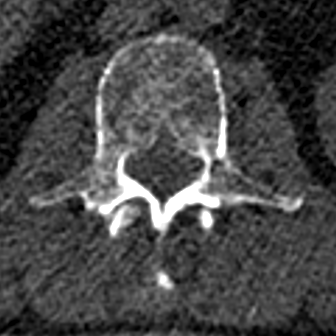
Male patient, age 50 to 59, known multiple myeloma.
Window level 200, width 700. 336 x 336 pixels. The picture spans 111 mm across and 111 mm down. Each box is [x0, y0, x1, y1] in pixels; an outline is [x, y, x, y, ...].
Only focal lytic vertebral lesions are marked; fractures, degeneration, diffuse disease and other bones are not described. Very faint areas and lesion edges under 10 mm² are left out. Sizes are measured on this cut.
Spine CT, axial close-up, standard (polyenergetic) image; low-dose, no contrast.
Region: lumbar spine.
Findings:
Lytic lesion, 0.6 x 0.3 cm, at [71, 177, 86, 190]. 1.2 x 0.9 cm lytic lesion, at [104, 68, 137, 102]; about 60 HU inside. 0.9 x 0.6 cm lytic lesion, at [155, 125, 173, 152]; about 40 HU inside. Lytic lesion, 2.1 x 1.2 cm, at [185, 69, 221, 128]; about 50 HU inside.
In all, four lytic lesions on this image. The largest measures 2.1 x 1.2 cm.